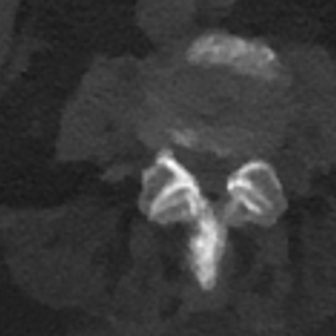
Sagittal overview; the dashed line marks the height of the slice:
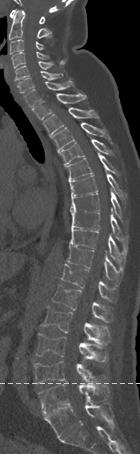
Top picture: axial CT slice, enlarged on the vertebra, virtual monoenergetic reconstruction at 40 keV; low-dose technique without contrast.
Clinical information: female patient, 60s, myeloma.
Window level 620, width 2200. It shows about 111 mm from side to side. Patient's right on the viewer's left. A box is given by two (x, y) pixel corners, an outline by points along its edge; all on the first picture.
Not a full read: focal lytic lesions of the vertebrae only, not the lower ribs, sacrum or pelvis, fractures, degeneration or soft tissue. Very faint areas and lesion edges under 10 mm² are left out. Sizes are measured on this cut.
Levels in the slice: L3 and L4.
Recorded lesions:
No lytic lesion is recorded on this cut.